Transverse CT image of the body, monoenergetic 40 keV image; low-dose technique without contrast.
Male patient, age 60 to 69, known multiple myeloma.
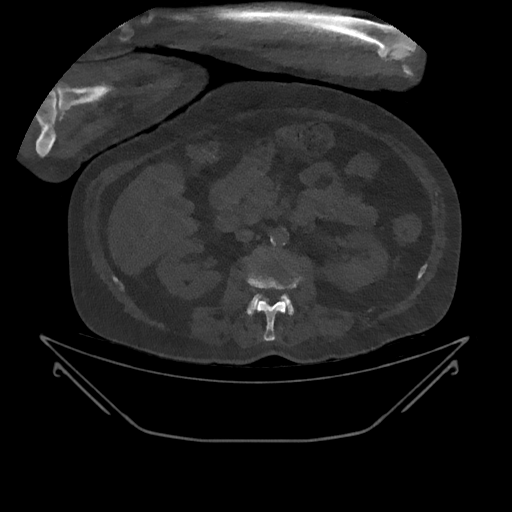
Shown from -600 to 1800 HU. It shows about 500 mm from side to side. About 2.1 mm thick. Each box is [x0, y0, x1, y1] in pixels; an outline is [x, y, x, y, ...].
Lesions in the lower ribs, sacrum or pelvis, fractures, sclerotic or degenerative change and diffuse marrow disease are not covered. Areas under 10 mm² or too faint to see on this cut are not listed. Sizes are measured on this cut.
The slice lies in the lumbar spine.
Levels in the slice: L2 and L3.
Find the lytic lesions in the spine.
No lytic lesion is recorded on this cut.